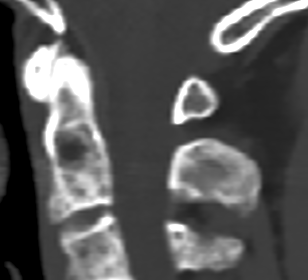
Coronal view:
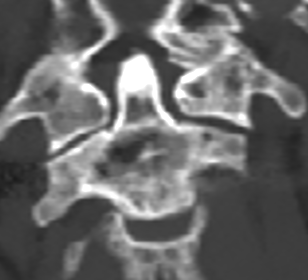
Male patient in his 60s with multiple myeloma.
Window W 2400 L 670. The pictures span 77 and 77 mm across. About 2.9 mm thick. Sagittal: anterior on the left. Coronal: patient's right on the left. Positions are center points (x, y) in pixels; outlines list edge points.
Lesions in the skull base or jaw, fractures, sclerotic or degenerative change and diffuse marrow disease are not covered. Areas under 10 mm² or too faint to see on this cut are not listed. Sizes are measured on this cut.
Spine CT, one level in sagittal and coronal reformats, monoenergetic 40 keV image; low-dose, no contrast.
Cervical spine.
Centered on C2. Neighbors in view: C1 and C3.
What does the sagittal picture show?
7 mm focal osteolytic lesion, at center (71, 151).
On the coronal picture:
Focal osteolytic lesion, 10 mm, at center (128, 149).
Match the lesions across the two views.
The lesion at center (71, 151) (sagittal) is the one at center (128, 149) (coronal): 7 mm front to back, 9 mm side to side, 7 mm tall.